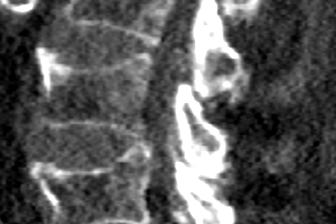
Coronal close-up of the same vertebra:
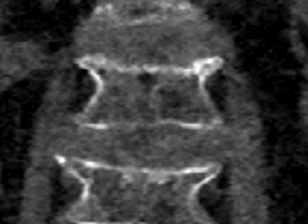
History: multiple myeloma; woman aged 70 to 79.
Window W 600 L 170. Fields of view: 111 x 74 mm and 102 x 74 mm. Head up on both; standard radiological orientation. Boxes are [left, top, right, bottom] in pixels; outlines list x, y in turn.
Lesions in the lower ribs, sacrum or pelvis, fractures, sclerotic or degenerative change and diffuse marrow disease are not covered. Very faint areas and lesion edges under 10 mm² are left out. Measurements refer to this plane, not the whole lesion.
Sagittal and coronal CT close-ups of one vertebra, conventional reconstruction; low-dose technique without contrast.
Region: thoracic and lumbar spine.
The pictures are centered on L2. Also in view: T12, L1 and L3.
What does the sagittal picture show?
Focal osteolytic lesion, 15 x 12 mm, outline [79, 79, 84, 80, 84, 91, 76, 95, 82, 99, 95, 99, 99, 108, 93, 113, 94, 115, 84, 119, 65, 119, 61, 110, 64, 105, 58, 101, 59, 87, 69, 86, 71, 82]. Focal osteolytic lesion, 7 x 4 mm, at [51, 183, 68, 199]. 14 x 9 mm focal osteolytic lesion, outline [102, 174, 107, 176, 105, 192, 110, 196, 110, 210, 103, 210, 100, 205, 93, 207, 83, 192, 85, 177, 97, 177].
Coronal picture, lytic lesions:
6 x 4 mm focal osteolytic lesion, at [138, 73, 157, 85]. 17 x 11 mm focal osteolytic lesion, outline [186, 78, 195, 79, 195, 87, 187, 97, 189, 104, 183, 108, 189, 112, 189, 118, 162, 117, 172, 110, 161, 101, 160, 91, 173, 85, 175, 81].
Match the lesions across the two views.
The lesion at [58, 79, 99, 119] (sagittal) is the one at [160, 78, 195, 119] (coronal): 14 mm front to back, 12 mm side to side, 14 mm tall.